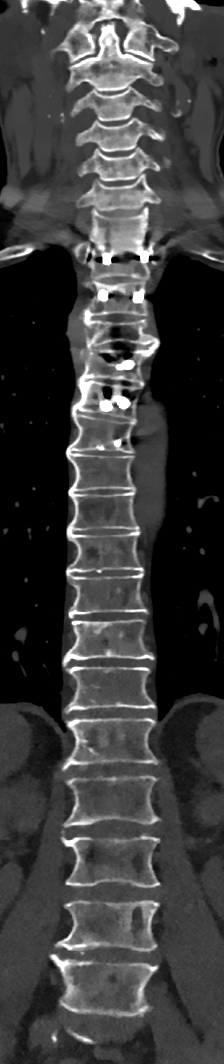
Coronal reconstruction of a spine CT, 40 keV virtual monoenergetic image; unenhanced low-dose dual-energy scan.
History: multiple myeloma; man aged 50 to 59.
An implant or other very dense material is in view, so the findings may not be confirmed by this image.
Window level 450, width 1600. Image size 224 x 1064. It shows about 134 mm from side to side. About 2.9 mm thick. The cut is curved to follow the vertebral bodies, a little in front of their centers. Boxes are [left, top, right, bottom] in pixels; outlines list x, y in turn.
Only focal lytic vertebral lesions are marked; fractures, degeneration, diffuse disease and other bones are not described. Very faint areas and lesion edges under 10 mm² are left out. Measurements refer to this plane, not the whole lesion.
The image shows C1 to L5.
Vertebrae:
C1: [58, 23, 178, 61]; C2: [67, 25, 162, 89]; C3: [72, 87, 161, 121]; C4: [77, 118, 164, 150]; C5: [78, 148, 168, 181]; C6: [77, 174, 160, 210]; C7: [90, 208, 147, 247]; T1: [89, 246, 151, 279]; T2: [85, 283, 147, 316]; T3: [84, 320, 155, 344]; T4: [82, 348, 152, 383]; T5: [74, 381, 144, 420]; T6: [69, 414, 134, 453]; T7: [69, 454, 133, 491]; T8: [69, 492, 138, 530]; T9: [69, 532, 141, 571]; T10: [69, 574, 146, 615]; T11: [64, 620, 154, 661]; T12: [66, 667, 155, 711]; L1: [63, 718, 157, 768]; L2: [64, 776, 159, 826]; L3: [62, 836, 159, 887]; L4: [56, 901, 159, 950]; L5: [51, 954, 157, 1015]
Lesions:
9 x 7 mm lytic lesion, at [88, 64, 103, 75]. Lytic lesion, 8 x 5 mm, at [132, 183, 144, 190]. Lytic lesion, 7 x 5 mm, at [95, 302, 103, 311]. 18 x 8 mm lytic lesion, outline [115, 326, 130, 326, 131, 328, 136, 330, 138, 337, 136, 339, 131, 339, 127, 337, 111, 337, 109, 335, 109, 332, 111, 328]. Lytic lesion, 21 x 14 mm, outline [108, 498, 112, 499, 114, 505, 113, 513, 108, 519, 99, 519, 98, 517, 100, 515, 95, 510, 90, 509, 89, 515, 92, 521, 85, 521, 80, 509, 80, 503, 86, 501, 92, 504, 94, 502, 107, 501]. 10 x 7 mm lytic lesion, at [87, 547, 99, 562]. 11 x 4 mm lytic lesion, at [122, 588, 129, 605]. 6 x 4 mm lytic lesion, at [126, 632, 132, 638]. 14 x 7 mm lytic lesion, in 2 parts (size of the first), [87, 729, 99, 750] and [109, 732, 113, 739]. Lytic lesion, 8 x 6 mm, at [131, 749, 143, 758]. 11 x 6 mm lytic lesion, at [85, 846, 97, 861]. 11 x 7 mm lytic lesion, at [132, 854, 143, 872]. 17 x 7 mm lytic lesion, at [132, 908, 143, 935]. 7 x 5 mm lytic lesion, at [108, 974, 117, 982].
Summary: 14 lytic lesions. The largest measures 21 x 14 mm.